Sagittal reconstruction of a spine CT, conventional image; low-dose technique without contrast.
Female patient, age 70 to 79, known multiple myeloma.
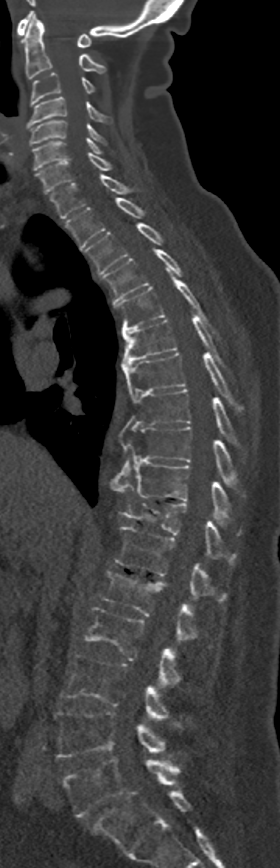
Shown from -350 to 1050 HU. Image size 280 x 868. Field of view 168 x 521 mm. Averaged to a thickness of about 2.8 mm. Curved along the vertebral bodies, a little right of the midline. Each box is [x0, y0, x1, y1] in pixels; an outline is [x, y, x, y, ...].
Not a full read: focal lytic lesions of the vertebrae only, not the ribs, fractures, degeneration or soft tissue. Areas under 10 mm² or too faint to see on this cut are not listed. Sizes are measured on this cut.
Vertebrae in view: C1 to L5.
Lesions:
Lytic lesion, 1.4 x 0.9 cm, at [36, 77, 56, 94].
Lytic lesion, 1.8 x 1.3 cm, outline [132, 302, 135, 302, 135, 304, 143, 310, 151, 311, 152, 314, 146, 320, 139, 320, 136, 323, 131, 324, 125, 313, 126, 310, 124, 307].
Lytic lesion, 1.3 x 0.9 cm, at [131, 374, 148, 389].
Lytic lesion, 1.8 x 1.3 cm, seen as 2 separate areas, of which the first was measured, outline [137, 428, 140, 428, 138, 429, 139, 432, 144, 435, 144, 439, 147, 444, 146, 452, 144, 454, 139, 454, 140, 448, 134, 446, 134, 440, 132, 436, 128, 437, 125, 442, 123, 440, 126, 430, 135, 433, 138, 429] and [137, 398, 160, 423].
Lytic lesion, 1.3 x 0.7 cm, at [130, 503, 150, 514].
Lytic lesion, 1.4 x 0.5 cm, at [147, 503, 169, 511].
Lytic lesion, 1.5 x 0.6 cm, at [103, 765, 115, 789].